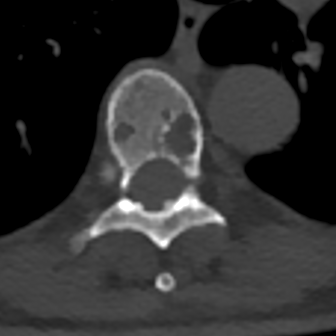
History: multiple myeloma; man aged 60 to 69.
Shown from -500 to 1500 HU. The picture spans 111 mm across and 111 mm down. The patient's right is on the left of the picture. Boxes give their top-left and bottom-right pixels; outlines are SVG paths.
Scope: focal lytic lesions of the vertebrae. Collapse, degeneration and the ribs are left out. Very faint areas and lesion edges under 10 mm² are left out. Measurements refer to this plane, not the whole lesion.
Transverse CT image centered on the spine, 40 keV virtual monoenergetic image; non-contrast, dual-layer spectral CT.
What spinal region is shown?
The slice lies in the thoracic spine.
Level: T7.
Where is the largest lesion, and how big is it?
Focal osteolytic lesion, 15 by 10 mm, outline M183 113L189 114L193 121L190 138L195 145L190 153L178 157L167 146L164 137L171 123Z.
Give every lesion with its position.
- Focal osteolytic lesion, 7 by 5 mm, at x1=114 y1=123 x2=134 y2=141.
- Focal osteolytic lesion, 15 by 10 mm, outline M183 113L189 114L193 121L190 138L195 145L190 153L178 157L167 146L164 137L171 123Z.